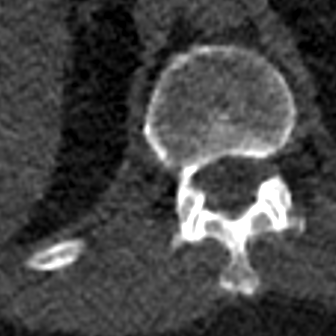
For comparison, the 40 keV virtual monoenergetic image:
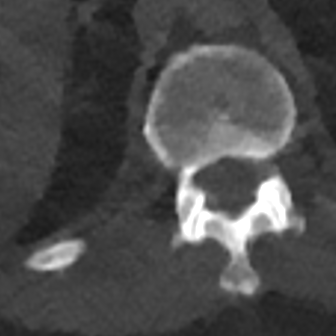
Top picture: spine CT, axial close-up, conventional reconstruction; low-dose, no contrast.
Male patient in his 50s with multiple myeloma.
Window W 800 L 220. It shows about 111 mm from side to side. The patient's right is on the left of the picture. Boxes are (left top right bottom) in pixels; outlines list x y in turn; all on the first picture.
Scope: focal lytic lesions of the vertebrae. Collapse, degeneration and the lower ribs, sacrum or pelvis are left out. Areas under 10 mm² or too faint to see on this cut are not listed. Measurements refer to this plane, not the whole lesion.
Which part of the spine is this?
Region: thoracic and lumbar spine.
The slice cuts parts of T12 and L1.
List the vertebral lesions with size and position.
No focal lytic lesion is marked on this image.